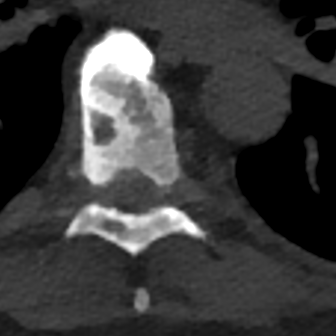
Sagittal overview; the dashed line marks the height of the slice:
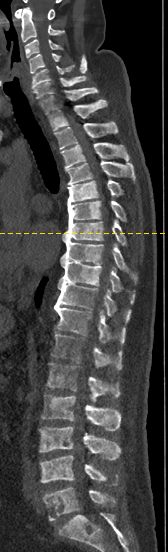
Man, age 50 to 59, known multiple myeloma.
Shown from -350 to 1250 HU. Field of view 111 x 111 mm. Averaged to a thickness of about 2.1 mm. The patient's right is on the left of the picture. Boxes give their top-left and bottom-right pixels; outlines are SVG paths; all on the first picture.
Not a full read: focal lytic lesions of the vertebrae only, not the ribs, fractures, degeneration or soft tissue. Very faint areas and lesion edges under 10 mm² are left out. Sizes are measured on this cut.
Top picture: transverse CT image centered on the spine, virtual monoenergetic reconstruction at 40 keV; non-contrast, dual-layer spectral CT.
The slice cuts parts of T7 and T8.
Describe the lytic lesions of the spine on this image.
9 mm focal osteolytic lesion, at x1=93 y1=116 x2=116 y2=142. Focal osteolytic lesion, 8 mm, at x1=102 y1=220 x2=124 y2=231.
Summary: two focal osteolytic lesions.